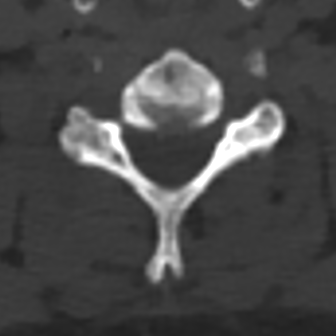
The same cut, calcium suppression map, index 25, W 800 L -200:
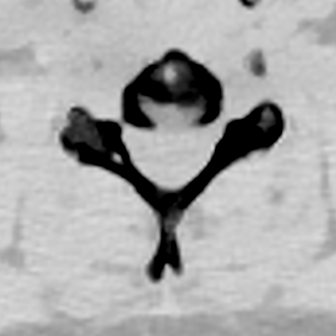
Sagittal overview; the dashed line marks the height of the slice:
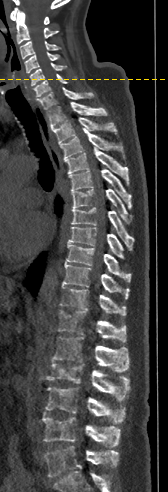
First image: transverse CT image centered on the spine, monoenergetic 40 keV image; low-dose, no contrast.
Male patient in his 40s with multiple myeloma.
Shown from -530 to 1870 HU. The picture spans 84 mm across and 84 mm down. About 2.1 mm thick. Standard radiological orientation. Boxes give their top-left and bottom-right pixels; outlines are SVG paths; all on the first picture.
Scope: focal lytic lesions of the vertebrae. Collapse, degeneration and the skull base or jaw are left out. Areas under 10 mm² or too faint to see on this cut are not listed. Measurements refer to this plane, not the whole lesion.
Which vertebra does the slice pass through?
The slice cuts parts of C5 and C6.
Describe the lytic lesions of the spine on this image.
No lytic lesion is recorded on this cut.